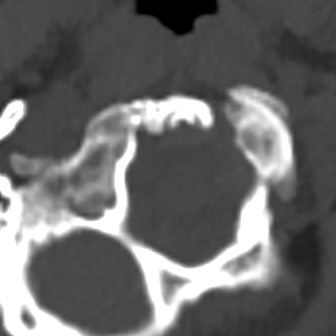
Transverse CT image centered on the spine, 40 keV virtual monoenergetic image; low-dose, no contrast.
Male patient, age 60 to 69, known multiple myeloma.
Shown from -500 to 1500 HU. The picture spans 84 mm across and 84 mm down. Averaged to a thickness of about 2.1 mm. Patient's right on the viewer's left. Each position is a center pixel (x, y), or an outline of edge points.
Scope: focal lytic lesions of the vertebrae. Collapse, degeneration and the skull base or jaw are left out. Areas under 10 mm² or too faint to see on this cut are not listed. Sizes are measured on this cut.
The slice passes through C1.
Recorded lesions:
No focal lytic lesion is marked on this image.